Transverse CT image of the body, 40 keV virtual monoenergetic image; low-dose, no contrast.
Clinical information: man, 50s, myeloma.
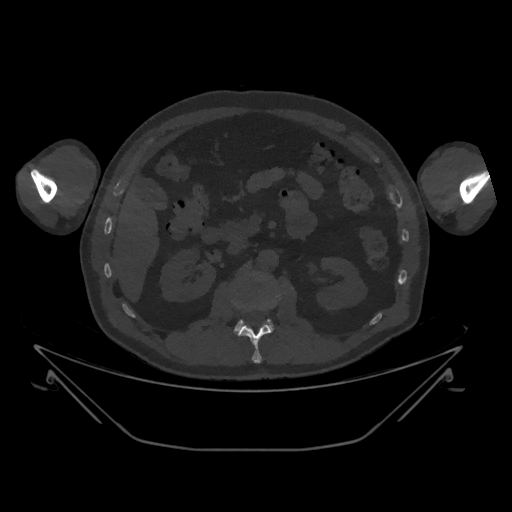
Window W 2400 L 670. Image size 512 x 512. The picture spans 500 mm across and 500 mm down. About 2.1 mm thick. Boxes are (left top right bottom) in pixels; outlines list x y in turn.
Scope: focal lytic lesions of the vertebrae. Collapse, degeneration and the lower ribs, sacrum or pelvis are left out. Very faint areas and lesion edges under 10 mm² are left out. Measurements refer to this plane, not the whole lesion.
Lumbar spine.
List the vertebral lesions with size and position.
No lytic lesion was outlined on this cut.